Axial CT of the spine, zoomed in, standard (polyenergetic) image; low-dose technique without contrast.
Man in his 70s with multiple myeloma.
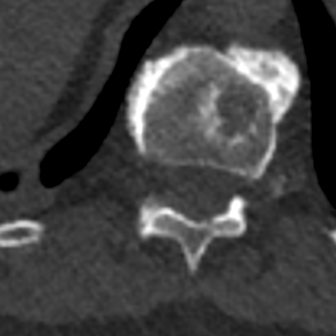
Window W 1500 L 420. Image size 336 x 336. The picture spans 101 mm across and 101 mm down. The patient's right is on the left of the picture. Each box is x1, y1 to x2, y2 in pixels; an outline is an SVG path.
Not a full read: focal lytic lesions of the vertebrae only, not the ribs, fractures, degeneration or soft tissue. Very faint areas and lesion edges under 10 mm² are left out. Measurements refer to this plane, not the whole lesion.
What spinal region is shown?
The slice lies in the thoracic spine.
Vertebra: x1=126 y1=45 x2=300 y2=269.
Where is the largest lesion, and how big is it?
Lytic lesion, 16 by 10 mm, at x1=220 y1=82 x2=255 y2=134.